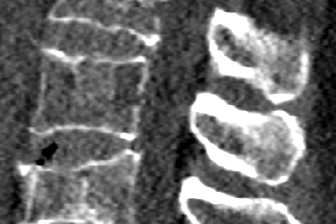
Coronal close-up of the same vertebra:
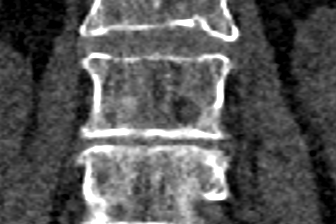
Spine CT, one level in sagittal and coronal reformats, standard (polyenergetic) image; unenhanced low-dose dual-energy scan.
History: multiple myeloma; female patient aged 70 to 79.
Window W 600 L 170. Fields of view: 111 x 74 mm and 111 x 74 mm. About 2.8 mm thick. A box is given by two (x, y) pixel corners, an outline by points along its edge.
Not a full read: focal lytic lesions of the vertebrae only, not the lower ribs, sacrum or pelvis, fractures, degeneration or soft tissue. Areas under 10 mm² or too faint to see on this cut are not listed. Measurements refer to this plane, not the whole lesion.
The pictures show the lumbar spine.
Centered on L2. Also in view: L1 and L3.
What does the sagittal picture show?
6 mm focal osteolytic lesion, at (64, 73)-(74, 88).
16 mm focal osteolytic lesion, at (115, 64)-(142, 106).
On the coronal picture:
- 14 mm focal osteolytic lesion, outline (160, 60) (169, 60) (177, 70) (170, 68) (161, 75) (161, 84) (165, 92) (163, 100) (159, 102) (151, 95) (150, 89) (154, 76) (157, 79) (159, 77).
- 12 mm focal osteolytic lesion, at (167, 97)-(197, 128).
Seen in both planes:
The lesion at (115, 64)-(142, 106) (sagittal) is the one at (150, 60)-(177, 102) (coronal): 9 mm front to back, 9 mm side to side, 14 mm tall.